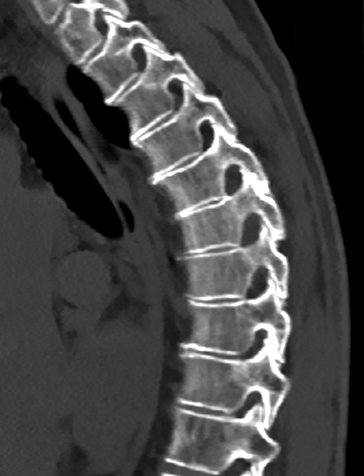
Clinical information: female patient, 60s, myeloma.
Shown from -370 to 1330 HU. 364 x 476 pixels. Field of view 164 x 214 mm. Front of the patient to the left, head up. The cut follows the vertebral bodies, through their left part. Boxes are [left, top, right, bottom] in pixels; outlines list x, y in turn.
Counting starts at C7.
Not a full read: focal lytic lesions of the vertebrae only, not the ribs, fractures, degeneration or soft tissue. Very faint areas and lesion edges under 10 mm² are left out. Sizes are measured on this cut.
Spine CT, sagittal reformat, 40 keV virtual monoenergetic image; low-dose, no contrast.
Vertebrae in view: C7 to T10.
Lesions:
8 x 5 mm osteolytic lesion, at [71, 39, 83, 55]. Osteolytic lesion, 11 x 7 mm, at [103, 67, 122, 87]. 20 x 14 mm osteolytic lesion, at [194, 424, 224, 463].
Summary: three osteolytic lesions. The largest measures 20 x 14 mm.